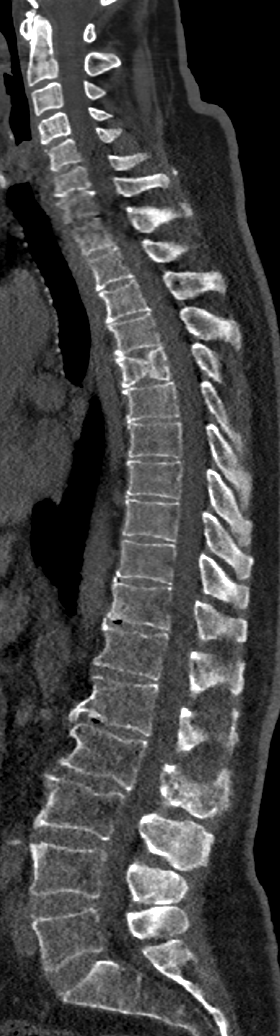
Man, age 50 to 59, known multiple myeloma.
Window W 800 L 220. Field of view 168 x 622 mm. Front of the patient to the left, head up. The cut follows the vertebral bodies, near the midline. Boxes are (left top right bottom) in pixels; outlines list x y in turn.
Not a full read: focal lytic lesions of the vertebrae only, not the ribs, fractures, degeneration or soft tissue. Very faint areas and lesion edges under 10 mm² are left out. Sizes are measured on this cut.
Spine CT, sagittal reformat, standard (polyenergetic) image; non-contrast, dual-layer spectral CT.
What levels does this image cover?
Levels shown: C1 to L5.
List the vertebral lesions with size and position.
- 5 x 3 mm focal osteolytic lesion, at (33 58 37 65).
- 8 x 4 mm focal osteolytic lesion, at (127 367 133 379).
- 6 x 5 mm focal osteolytic lesion, at (149 442 157 449).
- 7 x 4 mm focal osteolytic lesion, at (170 505 177 516).